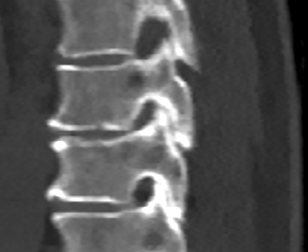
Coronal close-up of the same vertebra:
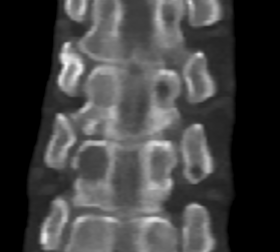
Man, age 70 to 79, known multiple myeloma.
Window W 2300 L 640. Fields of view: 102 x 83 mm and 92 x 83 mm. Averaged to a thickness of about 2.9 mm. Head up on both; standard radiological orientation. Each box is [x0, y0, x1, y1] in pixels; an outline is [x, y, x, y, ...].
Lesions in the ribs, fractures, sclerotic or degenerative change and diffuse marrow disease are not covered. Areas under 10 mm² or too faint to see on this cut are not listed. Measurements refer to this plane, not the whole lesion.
Two enlarged CT reformats of a vertebra, sagittal then coronal, monoenergetic 40 keV image; low-dose technique without contrast.
Region: thoracic spine.
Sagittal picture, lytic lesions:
| Label | Size on this cut | Position |
|---|---|---|
| focal lytic lesion | 8 by 6 mm | [127, 71, 149, 89] |
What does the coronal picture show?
| Label | Size on this cut | Position |
|---|---|---|
| focal lytic lesion | 6 by 4 mm | [156, 81, 167, 99] |
| focal lytic lesion | 12 by 10 mm | outline [90, 146, 99, 148, 108, 160, 105, 175, 96, 179, 85, 178, 81, 175, 76, 177, 74, 174, 79, 168, 79, 156] |
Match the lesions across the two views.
The lesion at [127, 71, 149, 89] (sagittal) is the one at [156, 81, 167, 99] (coronal): 7 mm front to back, 4 mm side to side, 6 mm tall.